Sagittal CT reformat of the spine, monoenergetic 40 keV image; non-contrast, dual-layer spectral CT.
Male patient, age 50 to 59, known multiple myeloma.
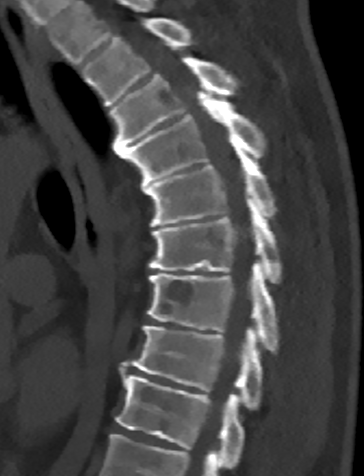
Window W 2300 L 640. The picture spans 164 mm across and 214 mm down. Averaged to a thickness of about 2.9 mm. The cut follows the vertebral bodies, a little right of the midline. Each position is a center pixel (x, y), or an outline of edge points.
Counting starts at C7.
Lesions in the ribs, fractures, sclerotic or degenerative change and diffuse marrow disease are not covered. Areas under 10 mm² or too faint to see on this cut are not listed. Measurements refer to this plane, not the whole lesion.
Vertebrae in view: C7 to T10.
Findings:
- Lytic lesion, 0.8 x 0.5 cm, at center (165, 96).
- Lytic lesion, 0.8 x 0.5 cm, at center (182, 151).
- Lytic lesion, 1.4 x 1.1 cm, seen as 2 separate areas, of which the first was measured, outline (175, 280) (189, 282) (192, 285) (192, 294) (187, 306) (181, 305) (176, 300) (166, 298) (162, 293) (162, 290) and center (165, 308).
- Lytic lesion, 0.5 x 0.4 cm, at center (164, 425).